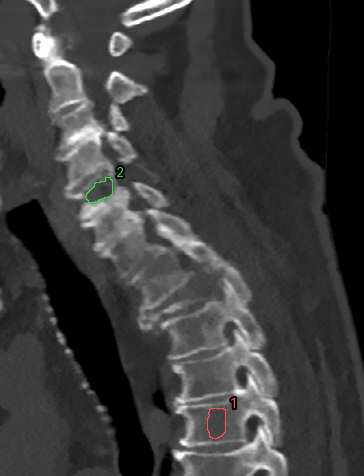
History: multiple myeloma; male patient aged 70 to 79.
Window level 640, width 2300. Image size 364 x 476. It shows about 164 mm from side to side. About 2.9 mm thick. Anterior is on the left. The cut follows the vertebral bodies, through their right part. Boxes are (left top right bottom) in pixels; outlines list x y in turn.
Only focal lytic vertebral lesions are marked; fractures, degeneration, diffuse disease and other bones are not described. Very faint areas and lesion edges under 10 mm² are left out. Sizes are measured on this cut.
Sagittal CT reformat of the spine, virtual monoenergetic reconstruction at 40 keV; low-dose technique without contrast.
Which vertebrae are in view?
Levels shown: C1 to T6.
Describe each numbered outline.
1. Lytic lesion, 14 by 8 mm, at (208 409 224 437).
2. Lytic lesion, 14 by 8 mm, at (86 178 111 201).